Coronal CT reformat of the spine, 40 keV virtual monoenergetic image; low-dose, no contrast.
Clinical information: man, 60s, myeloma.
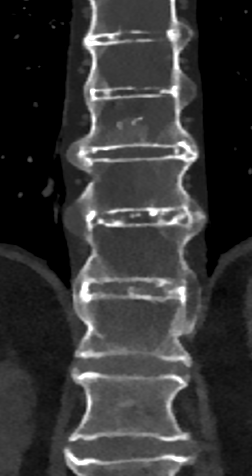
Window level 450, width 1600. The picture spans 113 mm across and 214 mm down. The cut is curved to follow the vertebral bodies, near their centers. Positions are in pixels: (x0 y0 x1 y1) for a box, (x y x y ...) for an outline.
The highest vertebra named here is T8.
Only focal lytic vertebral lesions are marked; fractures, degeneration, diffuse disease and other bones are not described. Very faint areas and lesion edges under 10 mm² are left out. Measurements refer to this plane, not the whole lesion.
The image shows T8 to L3.
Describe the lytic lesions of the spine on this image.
Lytic lesion, partly visible, outline (107 0 170 0 167 28 163 32 149 32 145 29 119 27 111 32 106 26 104 14 100 16 99 23 97 9 97 6). Lytic lesion, 35 x 22 mm, outline (164 39 171 43 172 48 167 87 110 86 99 73 97 60 108 46). Lytic lesion, 36 x 21 mm, outline (167 94 170 94 174 101 174 120 169 121 153 141 148 141 143 111 139 116 121 117 110 129 97 124 97 118 108 101 165 97). Lytic lesion, 44 x 22 mm, outline (168 160 183 162 175 174 174 204 156 206 154 200 145 200 143 206 135 207 108 208 104 203 101 208 95 204 93 165 96 162 102 162 104 167 112 162). 44 x 24 mm lytic lesion, outline (97 225 154 227 161 235 163 247 165 240 173 239 166 229 177 228 174 241 178 277 154 273 150 276 128 275 124 266 119 276 114 266 97 252 93 238 93 228). 44 x 24 mm lytic lesion, outline (112 299 151 303 174 300 178 306 174 317 168 321 163 341 152 342 149 351 146 347 137 350 130 343 120 346 113 342 106 342 101 350 95 350 91 337 103 339 106 336 97 330 92 302).
In all, six lytic lesions on this image.